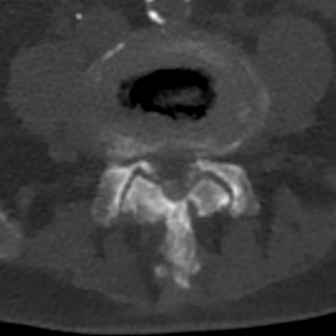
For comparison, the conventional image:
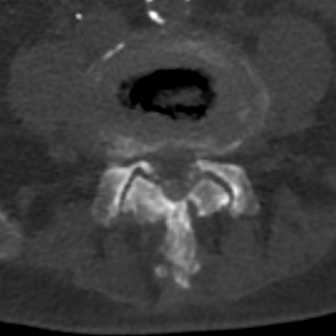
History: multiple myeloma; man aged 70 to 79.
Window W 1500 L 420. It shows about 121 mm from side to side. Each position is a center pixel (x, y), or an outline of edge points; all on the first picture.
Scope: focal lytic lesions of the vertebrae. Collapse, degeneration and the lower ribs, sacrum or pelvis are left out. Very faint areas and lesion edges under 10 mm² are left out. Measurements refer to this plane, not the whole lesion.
First image: spine CT, axial close-up, 80 keV virtual monoenergetic image; low-dose, no contrast.
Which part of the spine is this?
The slice lies in the lumbar spine.
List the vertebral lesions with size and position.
No focal lytic lesion is marked on this image.